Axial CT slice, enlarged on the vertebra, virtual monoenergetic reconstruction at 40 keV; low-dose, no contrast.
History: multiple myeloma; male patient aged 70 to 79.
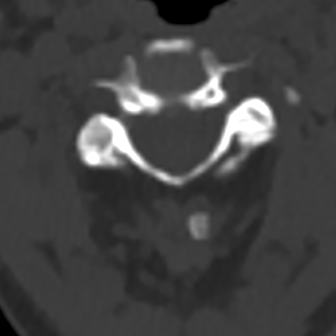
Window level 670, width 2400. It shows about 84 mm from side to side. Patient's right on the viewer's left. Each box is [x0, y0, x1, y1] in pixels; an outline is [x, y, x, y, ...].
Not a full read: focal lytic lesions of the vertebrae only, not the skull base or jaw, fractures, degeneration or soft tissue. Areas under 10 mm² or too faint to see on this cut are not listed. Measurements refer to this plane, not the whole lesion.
Region: cervical spine.
The slice cuts parts of C2 and C3.
The vertebra's cross-section is at [77, 57, 275, 184].
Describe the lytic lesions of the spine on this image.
No lytic lesion was outlined on this cut.